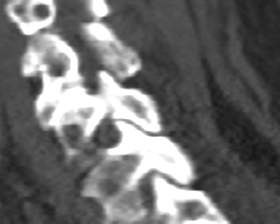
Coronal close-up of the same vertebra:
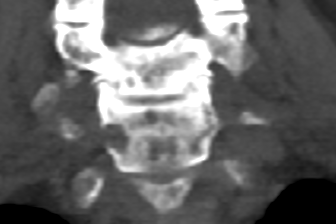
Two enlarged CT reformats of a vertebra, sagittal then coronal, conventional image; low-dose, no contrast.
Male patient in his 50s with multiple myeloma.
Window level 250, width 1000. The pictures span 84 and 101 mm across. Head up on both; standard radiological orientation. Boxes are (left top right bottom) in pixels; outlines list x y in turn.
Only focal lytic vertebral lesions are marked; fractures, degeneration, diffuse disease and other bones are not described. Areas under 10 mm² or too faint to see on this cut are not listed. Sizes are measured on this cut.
The pictures show the cervical and thoracic spine.
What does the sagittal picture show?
- 5 x 4 mm osteolytic lesion, at (34 5 48 17).
- 6 x 5 mm osteolytic lesion, at (49 59 64 76).
- 6 x 5 mm osteolytic lesion, at (65 125 80 144).
- 5 x 4 mm osteolytic lesion, at (103 179 118 193).
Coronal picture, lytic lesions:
- 10 x 6 mm osteolytic lesion, at (103 124 128 153).
- 9 x 5 mm osteolytic lesion, at (148 142 175 159).
- 6 x 3 mm osteolytic lesion, at (189 136 202 151).
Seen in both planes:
The lesion at (65 125 80 144) (sagittal) is the one at (103 124 128 153) (coronal): 5 mm front to back, 8 mm side to side, 9 mm tall.